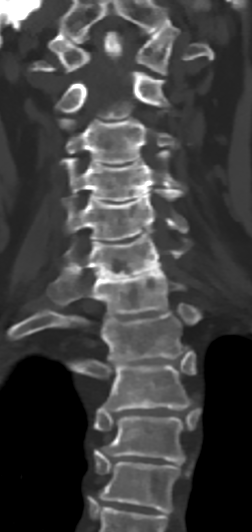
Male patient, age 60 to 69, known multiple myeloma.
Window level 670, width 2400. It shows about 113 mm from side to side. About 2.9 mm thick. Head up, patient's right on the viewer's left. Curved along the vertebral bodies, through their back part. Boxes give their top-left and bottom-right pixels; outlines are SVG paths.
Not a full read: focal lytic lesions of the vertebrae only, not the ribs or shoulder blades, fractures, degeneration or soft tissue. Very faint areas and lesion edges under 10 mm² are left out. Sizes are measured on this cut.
Spine CT, coronal reformat, 40 keV virtual monoenergetic image; low-dose technique without contrast.
The image shows C1 to T5.
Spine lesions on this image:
[{"label": "focal osteolytic lesion", "size": "0.8 x 0.6 cm", "location": "x1=112 y1=259 x2=127 y2=271"},
{"label": "focal osteolytic lesion", "size": "1.2 x 0.6 cm", "location": "x1=151 y1=474 x2=163 y2=500"}]